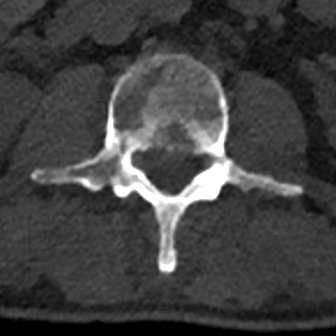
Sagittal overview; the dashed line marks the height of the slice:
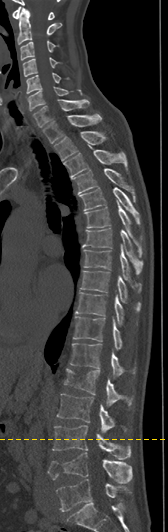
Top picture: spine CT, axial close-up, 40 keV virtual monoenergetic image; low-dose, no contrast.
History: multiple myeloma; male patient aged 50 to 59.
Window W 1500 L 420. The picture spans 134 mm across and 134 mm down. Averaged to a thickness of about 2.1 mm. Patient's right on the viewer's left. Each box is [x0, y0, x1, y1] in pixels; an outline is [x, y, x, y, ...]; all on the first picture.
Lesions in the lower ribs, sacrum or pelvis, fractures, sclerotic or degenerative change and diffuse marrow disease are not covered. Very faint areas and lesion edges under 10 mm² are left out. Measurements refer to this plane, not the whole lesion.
Level: L3.
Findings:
34 by 14 mm focal lytic lesion, outline [164, 62, 167, 62, 167, 67, 163, 69, 162, 83, 157, 82, 149, 89, 146, 93, 146, 104, 137, 111, 139, 115, 131, 124, 133, 126, 139, 124, 139, 127, 133, 130, 130, 128, 127, 130, 117, 129, 115, 126, 117, 118, 113, 115, 115, 97, 120, 96, 125, 91, 137, 91, 144, 95, 143, 74, 147, 74, 152, 67, 155, 68]. Focal lytic lesion, 14 by 9 mm, at [166, 122, 195, 151]. 10 by 6 mm focal lytic lesion, at [205, 96, 220, 120].
In all, three focal lytic lesions on this image. Largest: 34 by 14 mm.